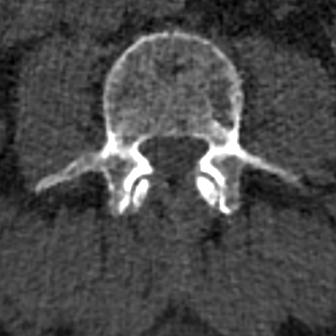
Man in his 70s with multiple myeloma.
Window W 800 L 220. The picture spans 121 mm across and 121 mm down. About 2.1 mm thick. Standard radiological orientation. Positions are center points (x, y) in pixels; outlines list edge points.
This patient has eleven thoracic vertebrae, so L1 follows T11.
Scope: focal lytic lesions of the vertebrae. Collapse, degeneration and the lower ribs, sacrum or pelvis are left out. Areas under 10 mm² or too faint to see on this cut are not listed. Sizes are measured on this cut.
Spine CT, axial close-up, conventional reconstruction; unenhanced low-dose dual-energy scan.
Region: lumbar spine.
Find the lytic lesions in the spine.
18 x 8 mm focal osteolytic lesion, at center (220, 103); attenuation near 40 HU.
Summary: one focal osteolytic lesion.